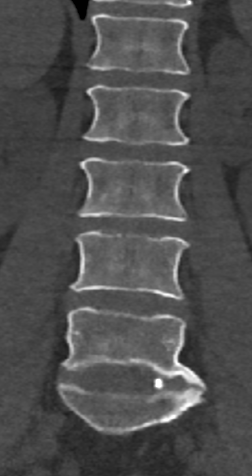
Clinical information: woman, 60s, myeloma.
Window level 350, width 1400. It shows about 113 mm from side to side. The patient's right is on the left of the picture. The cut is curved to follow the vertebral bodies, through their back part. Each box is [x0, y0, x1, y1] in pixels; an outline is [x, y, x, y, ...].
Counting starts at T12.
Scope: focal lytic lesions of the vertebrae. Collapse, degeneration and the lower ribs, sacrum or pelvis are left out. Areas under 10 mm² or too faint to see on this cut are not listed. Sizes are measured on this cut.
Spine CT, coronal reformat, standard (polyenergetic) image; non-contrast, dual-layer spectral CT.
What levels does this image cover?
Vertebrae in view: T12 to L5.
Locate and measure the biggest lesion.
- Osteolytic lesion, 8 x 5 mm, at [163, 27, 174, 42].